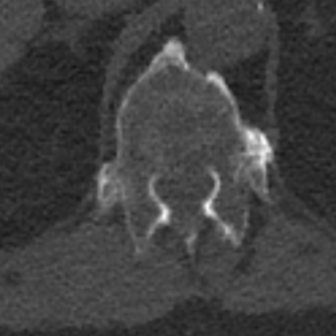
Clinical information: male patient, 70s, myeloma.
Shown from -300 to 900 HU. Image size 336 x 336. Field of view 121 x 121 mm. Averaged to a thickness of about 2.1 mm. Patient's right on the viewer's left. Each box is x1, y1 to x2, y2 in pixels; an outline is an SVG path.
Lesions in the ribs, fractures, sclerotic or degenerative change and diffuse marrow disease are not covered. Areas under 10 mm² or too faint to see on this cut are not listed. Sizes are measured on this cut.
Axial CT slice, enlarged on the vertebra, virtual monoenergetic reconstruction at 80 keV; unenhanced low-dose dual-energy scan.
Region: thoracic spine.
Vertebra: x1=111 y1=40 x2=268 y2=255.
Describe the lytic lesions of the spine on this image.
15 x 8 mm lytic lesion, outline M182 110L191 112L194 117L202 116V118L189 132H164L163 126L177 112Z.